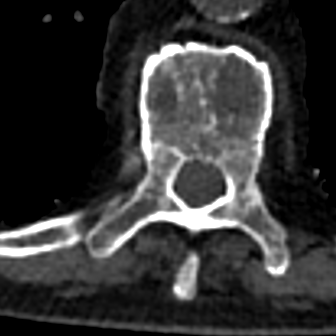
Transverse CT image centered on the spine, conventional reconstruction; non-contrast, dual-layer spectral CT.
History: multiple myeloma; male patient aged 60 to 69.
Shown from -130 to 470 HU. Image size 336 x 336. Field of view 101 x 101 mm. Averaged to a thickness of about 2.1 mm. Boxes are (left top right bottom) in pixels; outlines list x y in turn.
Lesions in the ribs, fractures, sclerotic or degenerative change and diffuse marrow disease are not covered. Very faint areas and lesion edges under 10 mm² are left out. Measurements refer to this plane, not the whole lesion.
Region: thoracic spine.
The slice cuts parts of T9 and T10.
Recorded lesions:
19 by 12 mm focal osteolytic lesion, in 2 parts (size of the first), outline (230 56 239 59 243 64 247 63 251 68 251 79 257 86 257 93 254 96 256 112 253 108 248 115 219 114 219 65 224 64) and outline (164 80 168 81 176 97 176 108 172 118 168 116 165 105 159 109 155 105 152 109 148 106 148 97 157 96).
Total: one focal osteolytic lesion.